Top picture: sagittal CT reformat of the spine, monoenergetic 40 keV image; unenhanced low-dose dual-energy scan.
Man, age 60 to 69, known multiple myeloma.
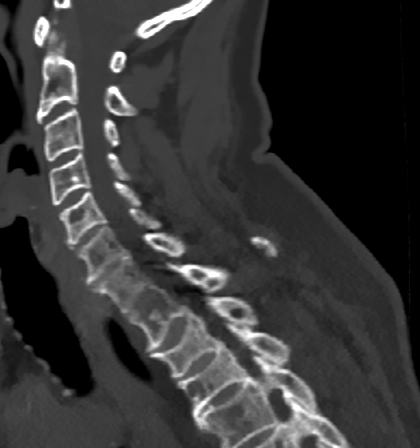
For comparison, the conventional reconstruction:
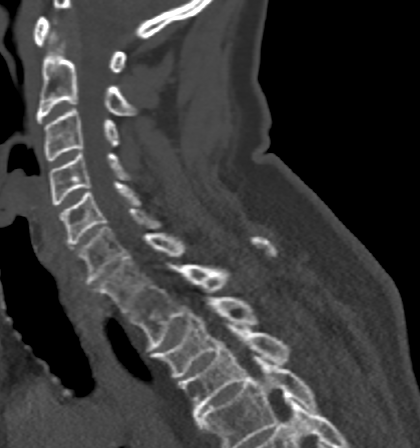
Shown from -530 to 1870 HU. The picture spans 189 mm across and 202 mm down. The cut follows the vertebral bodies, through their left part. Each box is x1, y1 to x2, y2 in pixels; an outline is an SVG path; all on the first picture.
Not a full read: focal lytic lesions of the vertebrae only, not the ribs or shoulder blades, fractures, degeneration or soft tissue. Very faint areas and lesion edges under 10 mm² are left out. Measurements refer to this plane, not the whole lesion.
Vertebrae in view: C1 to T5.
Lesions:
Focal osteolytic lesion, 1.0 x 0.5 cm, at x1=46 y1=76 x2=60 y2=96. Focal osteolytic lesion, 1.0 x 0.5 cm, at x1=70 y1=205 x2=84 y2=221. Focal osteolytic lesion, 0.8 x 0.5 cm, at x1=89 y1=250 x2=103 y2=265. 1.1 x 0.5 cm focal osteolytic lesion, at x1=140 y1=311 x2=159 y2=332. Focal osteolytic lesion, 0.7 x 0.4 cm, at x1=155 y1=294 x2=167 y2=307. Focal osteolytic lesion, 0.5 x 0.4 cm, at x1=174 y1=356 x2=183 y2=365. 0.5 x 0.4 cm focal osteolytic lesion, at x1=231 y1=309 x2=240 y2=317. Focal osteolytic lesion, 0.9 x 0.7 cm, at x1=188 y1=381 x2=204 y2=398. 1.2 x 0.8 cm focal osteolytic lesion, outline M234 405H240L243 412L241 416L236 419L238 428H230L229 426L227 428L224 413Z.
In all, nine focal osteolytic lesions on this image.